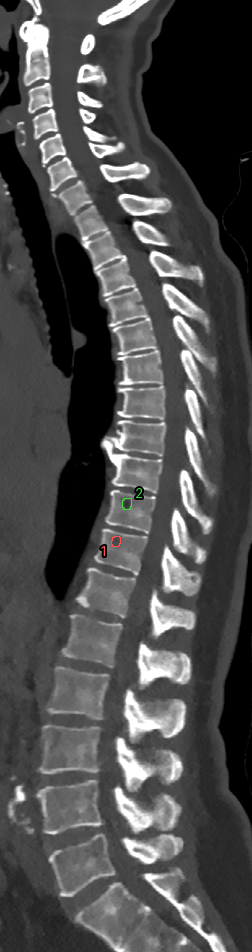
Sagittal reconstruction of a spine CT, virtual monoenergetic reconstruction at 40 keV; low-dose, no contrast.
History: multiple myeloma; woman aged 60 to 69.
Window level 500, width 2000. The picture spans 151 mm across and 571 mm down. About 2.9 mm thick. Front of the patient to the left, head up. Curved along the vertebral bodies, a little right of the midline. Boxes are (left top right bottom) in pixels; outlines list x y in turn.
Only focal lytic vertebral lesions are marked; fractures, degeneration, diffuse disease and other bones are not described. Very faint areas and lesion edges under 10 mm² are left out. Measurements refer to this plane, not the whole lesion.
The image shows C1 to L5.
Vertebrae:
C1: (19 17 94 53); C2: (24 24 104 85); C3: (29 82 101 113); C4: (33 109 94 138); C5: (40 126 105 165); C6: (48 142 124 190); C7: (55 162 148 214); T1: (74 195 169 240); T2: (84 222 166 269); T3: (97 252 202 295); T4: (106 284 207 325); T5: (113 316 214 364); T6: (120 350 203 394); T7: (118 387 203 435); T8: (103 421 203 478); T9: (105 444 210 533); T10: (106 491 205 562); T11: (95 529 200 594); T12: (77 569 195 637); L1: (63 615 190 688); L2: (48 667 185 741); L3: (39 725 182 791); L4: (37 780 181 833); L5: (49 834 182 896)
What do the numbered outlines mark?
1. 6 x 5 mm focal osteolytic lesion, at (112 537 119 545).
2. 7 x 5 mm focal osteolytic lesion, at (123 499 130 508).